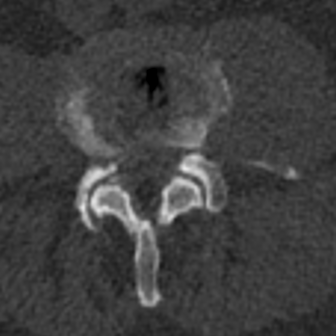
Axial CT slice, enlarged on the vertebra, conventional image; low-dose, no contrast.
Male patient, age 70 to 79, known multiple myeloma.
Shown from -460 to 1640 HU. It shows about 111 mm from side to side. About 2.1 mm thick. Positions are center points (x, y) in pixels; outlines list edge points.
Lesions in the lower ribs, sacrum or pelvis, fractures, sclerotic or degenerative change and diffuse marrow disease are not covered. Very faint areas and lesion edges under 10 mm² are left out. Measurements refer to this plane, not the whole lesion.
Region: lumbar spine.
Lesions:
No lytic lesion was outlined on this cut.